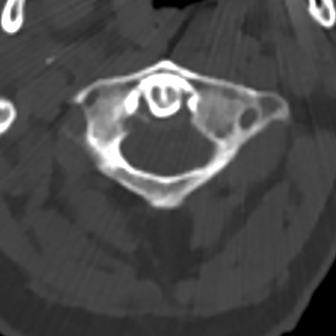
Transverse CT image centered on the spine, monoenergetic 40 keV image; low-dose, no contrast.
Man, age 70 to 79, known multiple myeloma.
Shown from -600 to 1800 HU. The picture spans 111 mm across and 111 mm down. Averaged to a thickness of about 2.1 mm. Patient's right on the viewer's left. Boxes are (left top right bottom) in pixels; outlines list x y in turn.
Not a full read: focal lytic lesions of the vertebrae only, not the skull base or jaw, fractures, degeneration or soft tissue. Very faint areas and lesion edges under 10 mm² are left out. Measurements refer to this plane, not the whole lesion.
The slice cuts parts of C1 and C2.
Recorded lesions:
5 by 3 mm lytic lesion, at (85 91 98 104).
In all, one lytic lesion on this image.